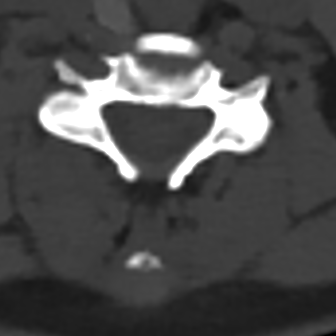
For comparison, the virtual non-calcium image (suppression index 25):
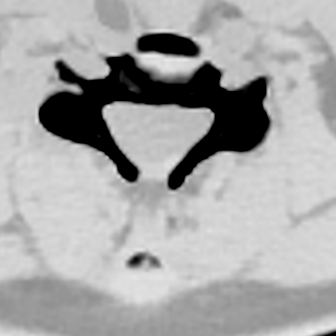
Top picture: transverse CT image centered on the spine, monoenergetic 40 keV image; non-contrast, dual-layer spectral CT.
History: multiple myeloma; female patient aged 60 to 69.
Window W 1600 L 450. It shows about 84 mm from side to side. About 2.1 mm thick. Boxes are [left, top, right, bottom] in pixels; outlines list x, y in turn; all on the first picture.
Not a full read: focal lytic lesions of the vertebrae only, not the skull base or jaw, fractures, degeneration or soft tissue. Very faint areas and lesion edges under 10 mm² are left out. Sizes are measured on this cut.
Cervical spine.
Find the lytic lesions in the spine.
No focal lytic lesion is marked on this image.